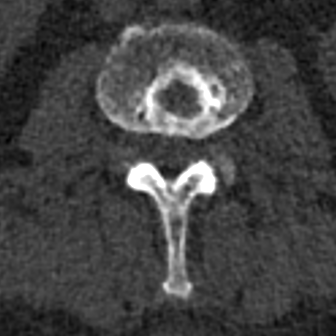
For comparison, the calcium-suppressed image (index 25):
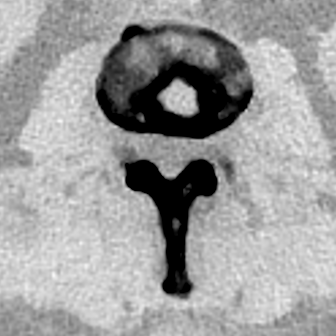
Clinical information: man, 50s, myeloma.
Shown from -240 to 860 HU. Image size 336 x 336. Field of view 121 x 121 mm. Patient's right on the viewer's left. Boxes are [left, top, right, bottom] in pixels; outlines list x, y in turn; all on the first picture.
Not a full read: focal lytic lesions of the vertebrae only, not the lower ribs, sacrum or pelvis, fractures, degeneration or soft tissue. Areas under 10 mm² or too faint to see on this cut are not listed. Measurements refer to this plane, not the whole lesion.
First image: axial CT of the spine, zoomed in, conventional image; unenhanced low-dose dual-energy scan.
Region: lumbar spine.
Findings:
| Finding | Size | Location |
|---|---|---|
| focal lytic lesion | 1.2 x 1.0 cm | [161, 82, 192, 111] |
| focal lytic lesion | 0.8 x 0.6 cm | [162, 36, 184, 51] |